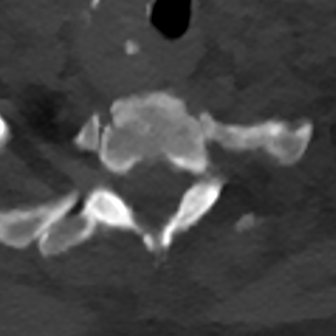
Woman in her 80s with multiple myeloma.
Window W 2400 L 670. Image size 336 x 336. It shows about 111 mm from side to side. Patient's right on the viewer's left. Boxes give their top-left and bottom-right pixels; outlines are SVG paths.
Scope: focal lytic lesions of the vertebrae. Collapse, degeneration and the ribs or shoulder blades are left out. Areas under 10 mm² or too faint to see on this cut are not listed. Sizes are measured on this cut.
Transverse CT image centered on the spine, monoenergetic 40 keV image; unenhanced low-dose dual-energy scan.
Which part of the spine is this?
The slice lies in the cervical and thoracic spine.
The slice cuts parts of C7, T1 and T2.
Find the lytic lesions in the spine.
No focal lytic lesion is marked on this image.